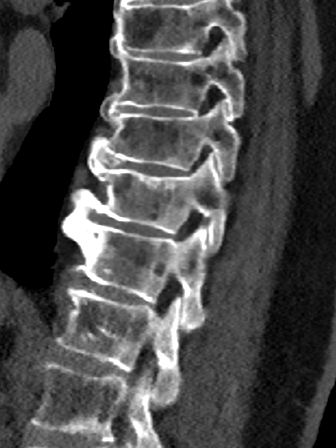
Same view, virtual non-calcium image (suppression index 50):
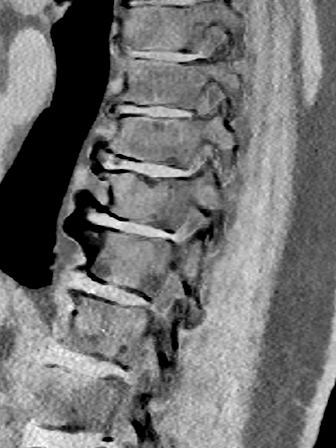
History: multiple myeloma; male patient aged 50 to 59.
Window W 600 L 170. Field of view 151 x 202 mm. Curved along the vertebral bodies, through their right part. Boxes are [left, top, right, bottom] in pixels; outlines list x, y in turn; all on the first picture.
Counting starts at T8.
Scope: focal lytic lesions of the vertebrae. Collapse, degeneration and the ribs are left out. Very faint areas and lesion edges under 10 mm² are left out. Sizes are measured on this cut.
First image: sagittal CT reformat of the spine, monoenergetic 80 keV image; non-contrast, dual-layer spectral CT.
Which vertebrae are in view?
The image shows T8 to L2.
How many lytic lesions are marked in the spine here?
Eleven osteolytic lesions.
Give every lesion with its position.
17 x 14 mm osteolytic lesion, at [124, 11, 160, 41].
17 x 4 mm osteolytic lesion, at [193, 7, 225, 26].
12 x 8 mm osteolytic lesion, at [129, 66, 151, 82].
7 x 6 mm osteolytic lesion, at [191, 73, 203, 85].
9 x 5 mm osteolytic lesion, at [122, 119, 134, 137].
16 x 14 mm osteolytic lesion, at [149, 121, 179, 153].
10 x 6 mm osteolytic lesion, at [113, 176, 130, 193].
9 x 5 mm osteolytic lesion, at [146, 203, 158, 220].
7 x 5 mm osteolytic lesion, at [135, 254, 145, 265].
14 x 10 mm osteolytic lesion, at [79, 303, 101, 333].
12 x 7 mm osteolytic lesion, at [130, 319, 147, 341].